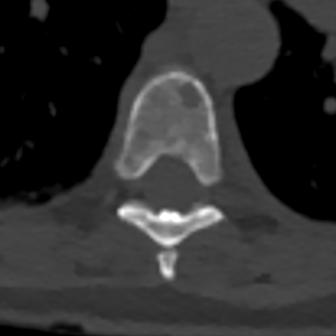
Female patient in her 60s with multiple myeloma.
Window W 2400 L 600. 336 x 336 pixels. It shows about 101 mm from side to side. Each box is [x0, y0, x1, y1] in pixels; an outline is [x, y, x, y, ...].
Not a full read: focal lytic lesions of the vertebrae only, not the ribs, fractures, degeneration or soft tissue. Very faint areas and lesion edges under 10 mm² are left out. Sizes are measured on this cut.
Axial CT slice, enlarged on the vertebra, 40 keV virtual monoenergetic image; non-contrast, dual-layer spectral CT.
The slice lies in the thoracic spine.
The vertebra's cross-section is at [117, 72, 223, 247].
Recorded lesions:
- Osteolytic lesion, 8 x 5 mm, at [179, 85, 200, 107].